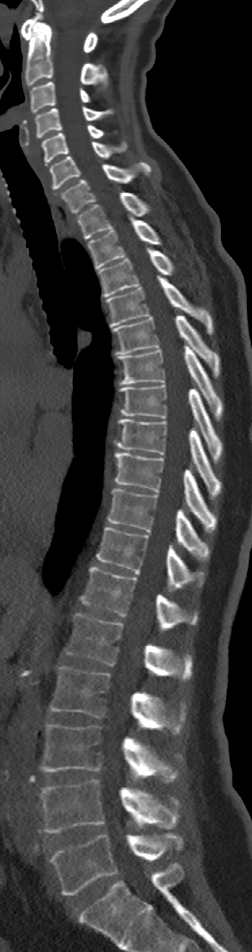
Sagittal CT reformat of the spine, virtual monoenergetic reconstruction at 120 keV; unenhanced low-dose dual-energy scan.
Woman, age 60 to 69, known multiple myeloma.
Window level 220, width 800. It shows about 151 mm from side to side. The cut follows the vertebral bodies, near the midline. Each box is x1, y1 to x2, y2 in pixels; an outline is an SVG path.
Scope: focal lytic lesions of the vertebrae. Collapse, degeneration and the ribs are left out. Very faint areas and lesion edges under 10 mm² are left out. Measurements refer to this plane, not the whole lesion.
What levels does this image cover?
Vertebrae in view: C1 to L5.
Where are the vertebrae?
C1: x1=21 y1=15 x2=97 y2=51
C2: x1=26 y1=23 x2=106 y2=84
C3: x1=31 y1=82 x2=90 y2=111
C4: x1=36 y1=107 x2=111 y2=136
C5: x1=42 y1=125 x2=103 y2=164
C6: x1=50 y1=141 x2=126 y2=189
C7: x1=60 y1=163 x2=150 y2=212
T1: x1=78 y1=193 x2=147 y2=238
T2: x1=88 y1=218 x2=160 y2=268
T3: x1=99 y1=251 x2=173 y2=296
T4: x1=106 y1=277 x2=212 y2=333
T5: x1=114 y1=316 x2=219 y2=376
T6: x1=120 y1=347 x2=222 y2=419
T7: x1=121 y1=385 x2=222 y2=461
T8: x1=117 y1=419 x2=220 y2=497
T9: x1=116 y1=453 x2=215 y2=532
T10: x1=108 y1=489 x2=207 y2=558
T11: x1=96 y1=527 x2=202 y2=590
T12: x1=80 y1=567 x2=197 y2=629
L1: x1=65 y1=613 x2=191 y2=679
L2: x1=50 y1=666 x2=178 y2=734
L3: x1=41 y1=724 x2=176 y2=781
L4: x1=41 y1=780 x2=178 y2=832
L5: x1=51 y1=834 x2=183 y2=894
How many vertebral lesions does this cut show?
No lytic lesion was outlined on this cut.